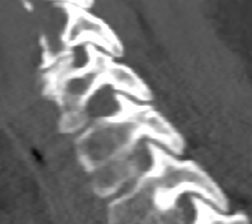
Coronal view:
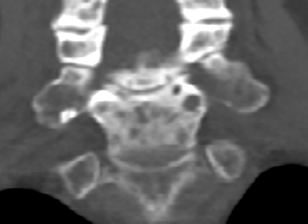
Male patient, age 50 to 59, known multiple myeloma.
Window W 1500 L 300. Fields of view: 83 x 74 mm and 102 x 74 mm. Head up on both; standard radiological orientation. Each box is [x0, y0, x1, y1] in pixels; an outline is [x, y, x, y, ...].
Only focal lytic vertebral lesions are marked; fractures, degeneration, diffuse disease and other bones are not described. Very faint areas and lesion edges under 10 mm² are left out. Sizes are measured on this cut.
Spine CT, one level in sagittal and coronal reformats, conventional image; non-contrast, dual-layer spectral CT.
The pictures show the cervical and thoracic spine.
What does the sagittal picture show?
- 0.6 x 0.4 cm osteolytic lesion, at [70, 79, 84, 92].
- 0.9 x 0.7 cm osteolytic lesion, in 2 parts (size of the first), [86, 139, 113, 159] and [91, 168, 114, 184].
- Partly shown osteolytic lesion, at [119, 208, 145, 223].
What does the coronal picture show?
- 0.5 x 0.4 cm osteolytic lesion, at [183, 96, 199, 109].
- 1.7 x 1.0 cm osteolytic lesion, outline [172, 168, 178, 168, 181, 171, 171, 174, 168, 191, 158, 193, 155, 198, 149, 198, 130, 177, 133, 172, 152, 174].
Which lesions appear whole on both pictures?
Sagittal [70, 79, 84, 92] matches coronal [183, 96, 199, 109]; AP 5 mm, transverse 5 mm, craniocaudal 4 mm.